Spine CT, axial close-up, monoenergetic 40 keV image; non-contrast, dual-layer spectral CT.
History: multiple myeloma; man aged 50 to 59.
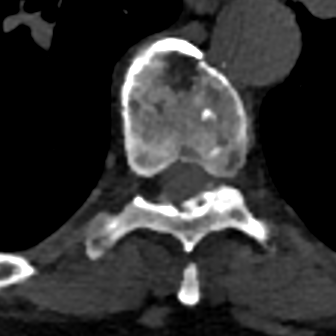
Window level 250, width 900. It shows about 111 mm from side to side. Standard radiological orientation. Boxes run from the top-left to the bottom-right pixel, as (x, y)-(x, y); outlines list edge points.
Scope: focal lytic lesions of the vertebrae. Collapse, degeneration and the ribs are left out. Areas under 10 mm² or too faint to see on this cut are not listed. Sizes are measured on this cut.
The slice lies in the thoracic spine.
The slice cuts parts of T8 and T9.
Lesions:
[{"label": "osteolytic lesion", "size": "14 by 11 mm", "location": "in 2 parts (size of the first), (166, 53)-(198, 90) and (155, 101)-(164, 114)"}]